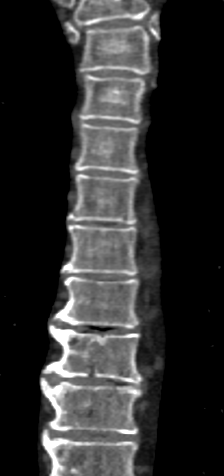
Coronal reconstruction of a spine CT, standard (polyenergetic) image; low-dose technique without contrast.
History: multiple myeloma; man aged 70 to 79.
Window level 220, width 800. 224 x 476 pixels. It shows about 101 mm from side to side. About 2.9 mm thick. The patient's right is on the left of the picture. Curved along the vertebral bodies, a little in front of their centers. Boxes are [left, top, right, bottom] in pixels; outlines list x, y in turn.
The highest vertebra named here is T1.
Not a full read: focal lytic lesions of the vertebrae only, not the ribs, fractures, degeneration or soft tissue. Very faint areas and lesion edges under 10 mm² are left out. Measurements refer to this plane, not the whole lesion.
Vertebrae in view: T1 to T10.
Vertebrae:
T1: [73, 0, 148, 25]
T2: [80, 26, 150, 73]
T3: [80, 75, 144, 123]
T4: [75, 124, 137, 173]
T5: [69, 175, 137, 223]
T6: [63, 226, 137, 275]
T7: [54, 276, 137, 327]
T8: [43, 326, 141, 382]
T9: [41, 381, 140, 432]
T10: [43, 435, 137, 475]
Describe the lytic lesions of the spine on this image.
Partly shown osteolytic lesion, at [123, 0, 132, 9].
5 x 4 mm osteolytic lesion, at [86, 201, 95, 210].
7 x 4 mm osteolytic lesion, at [71, 454, 85, 464].